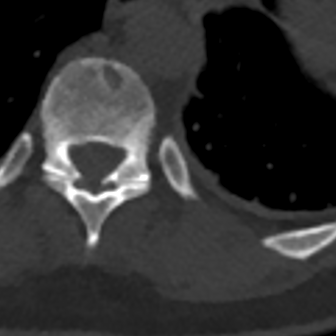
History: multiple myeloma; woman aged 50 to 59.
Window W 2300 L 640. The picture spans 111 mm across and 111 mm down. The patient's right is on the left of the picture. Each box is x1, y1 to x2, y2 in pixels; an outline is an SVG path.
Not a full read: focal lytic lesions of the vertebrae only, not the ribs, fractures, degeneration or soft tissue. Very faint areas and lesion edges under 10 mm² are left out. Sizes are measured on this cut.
Axial CT slice, enlarged on the vertebra, virtual monoenergetic reconstruction at 40 keV; non-contrast, dual-layer spectral CT.
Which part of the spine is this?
Thoracic spine.
The vertebra's cross-section is at x1=42 y1=58 x2=153 y2=182.
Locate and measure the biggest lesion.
- Focal osteolytic lesion, 0.8 x 0.5 cm, at x1=104 y1=66 x2=122 y2=87.